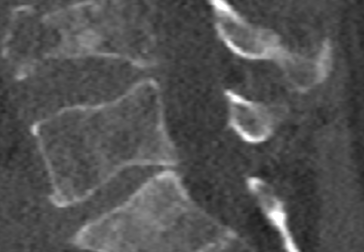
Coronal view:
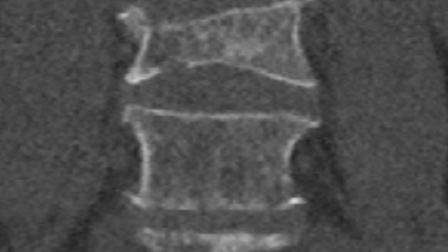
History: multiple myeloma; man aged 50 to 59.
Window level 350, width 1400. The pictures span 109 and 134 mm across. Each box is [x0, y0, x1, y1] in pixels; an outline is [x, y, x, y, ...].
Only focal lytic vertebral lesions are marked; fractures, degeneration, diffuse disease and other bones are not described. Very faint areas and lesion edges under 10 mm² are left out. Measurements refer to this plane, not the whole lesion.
Spine CT, one level in sagittal and coronal reformats, standard (polyenergetic) image; non-contrast, dual-layer spectral CT.
Lumbar spine.
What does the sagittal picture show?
16 by 14 mm focal lytic lesion, at [9, 11, 60, 58]. 14 by 9 mm focal lytic lesion, in 2 parts (size of the first), [101, 29, 146, 58] and [120, 0, 149, 22]. Focal lytic lesion, 9 by 6 mm, at [73, 159, 96, 189]. Focal lytic lesion, 12 by 8 mm, at [102, 131, 140, 158]. Focal lytic lesion, 10 by 4 mm, at [141, 88, 155, 120].
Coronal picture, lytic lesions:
Focal lytic lesion, 13 by 11 mm, at [146, 32, 182, 70]. Focal lytic lesion, 12 by 7 mm, at [220, 161, 244, 198].
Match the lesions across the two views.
The lesion at [9, 11, 60, 58] (sagittal) is the one at [146, 32, 182, 70] (coronal): 15 mm front to back, 11 mm side to side, 14 mm tall.
Sagittal [73, 159, 96, 189] matches coronal [220, 161, 244, 198]; AP 7 mm, transverse 7 mm, craniocaudal 11 mm.